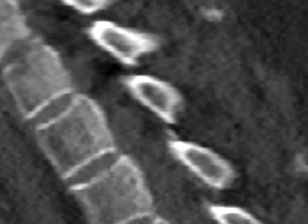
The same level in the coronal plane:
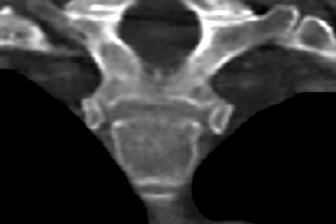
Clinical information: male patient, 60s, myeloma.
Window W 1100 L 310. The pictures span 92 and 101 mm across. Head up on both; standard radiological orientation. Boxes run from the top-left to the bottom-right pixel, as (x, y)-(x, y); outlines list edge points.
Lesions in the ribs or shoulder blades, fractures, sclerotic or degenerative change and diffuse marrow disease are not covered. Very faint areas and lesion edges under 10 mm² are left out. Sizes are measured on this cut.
Two enlarged CT reformats of a vertebra, sagittal then coronal, conventional reconstruction; non-contrast, dual-layer spectral CT.
The pictures show the cervical and thoracic spine.
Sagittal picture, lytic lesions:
- Lytic lesion, 10 mm, outline (49, 136) (60, 140) (61, 147) (70, 154) (70, 162) (65, 164) (59, 160) (49, 146).
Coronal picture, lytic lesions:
Lytic lesion, 8 mm, at (173, 142)-(190, 166).
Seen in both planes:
Sagittal (49, 136)-(70, 164) matches coronal (173, 142)-(190, 166); AP 6 mm, transverse 5 mm, craniocaudal 8 mm.